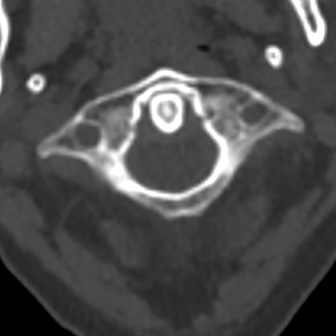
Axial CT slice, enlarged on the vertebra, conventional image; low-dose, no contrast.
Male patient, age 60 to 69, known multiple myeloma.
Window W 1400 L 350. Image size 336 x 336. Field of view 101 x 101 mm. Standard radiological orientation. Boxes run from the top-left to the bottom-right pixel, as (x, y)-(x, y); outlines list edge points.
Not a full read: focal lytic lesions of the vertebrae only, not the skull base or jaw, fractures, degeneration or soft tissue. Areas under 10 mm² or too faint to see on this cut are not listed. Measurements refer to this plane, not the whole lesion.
The slice cuts parts of C1 and C2.
The vertebra's cross-section is at (37, 68)-(303, 215).
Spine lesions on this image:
No lytic lesion is recorded on this cut.